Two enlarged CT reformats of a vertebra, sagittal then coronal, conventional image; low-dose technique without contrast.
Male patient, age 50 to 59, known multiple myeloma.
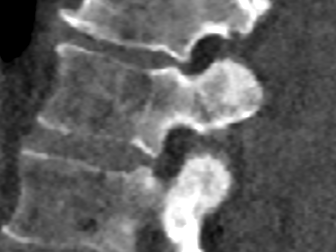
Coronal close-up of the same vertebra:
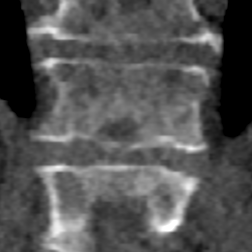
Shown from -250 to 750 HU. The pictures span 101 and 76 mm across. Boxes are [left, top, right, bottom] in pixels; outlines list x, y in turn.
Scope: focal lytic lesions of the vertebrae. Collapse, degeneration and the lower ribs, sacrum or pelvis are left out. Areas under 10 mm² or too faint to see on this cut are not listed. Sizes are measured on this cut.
Region: thoracic and lumbar spine.
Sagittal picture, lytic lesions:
- Focal lytic lesion, 10 mm, seen as 2 separate areas, of which the first was measured, [90, 99, 112, 132] and [70, 75, 82, 98].
- Focal lytic lesion, 10 mm, at [123, 72, 151, 100].
- Focal lytic lesion, 4 mm, at [74, 197, 85, 208].
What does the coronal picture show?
- Focal lytic lesion, partly visible, at [118, 0, 149, 13].
- Focal lytic lesion, 10 mm, at [170, 16, 201, 37].
- Focal lytic lesion, 13 mm, at [62, 64, 97, 95].
- Focal lytic lesion, 4 mm, at [167, 70, 179, 81].
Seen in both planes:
Sagittal [123, 72, 151, 100] matches coronal [62, 64, 97, 95]; AP 8 mm, transverse 11 mm, craniocaudal 9 mm.